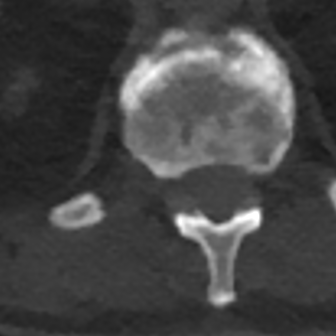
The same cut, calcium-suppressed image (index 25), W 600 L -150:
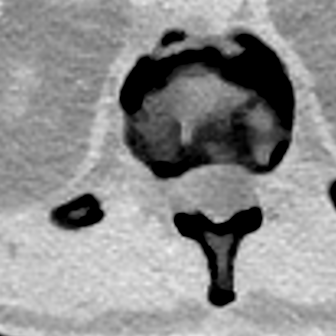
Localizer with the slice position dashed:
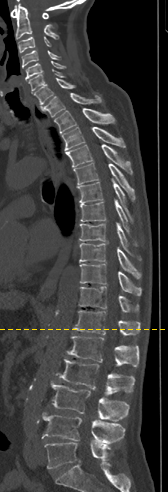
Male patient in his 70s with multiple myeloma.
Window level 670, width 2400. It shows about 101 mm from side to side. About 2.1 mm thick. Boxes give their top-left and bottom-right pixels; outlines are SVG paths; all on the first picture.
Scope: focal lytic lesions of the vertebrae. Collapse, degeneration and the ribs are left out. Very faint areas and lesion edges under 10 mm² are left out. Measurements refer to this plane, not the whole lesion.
First image: spine CT, axial close-up, virtual monoenergetic reconstruction at 40 keV; low-dose, no contrast.
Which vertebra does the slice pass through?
This is T12.
The vertebra's cross-section is at x1=120 y1=31 x2=294 y2=304.
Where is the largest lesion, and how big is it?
No lytic lesion was outlined on this cut.